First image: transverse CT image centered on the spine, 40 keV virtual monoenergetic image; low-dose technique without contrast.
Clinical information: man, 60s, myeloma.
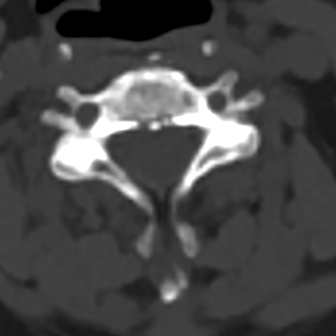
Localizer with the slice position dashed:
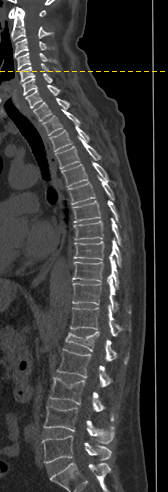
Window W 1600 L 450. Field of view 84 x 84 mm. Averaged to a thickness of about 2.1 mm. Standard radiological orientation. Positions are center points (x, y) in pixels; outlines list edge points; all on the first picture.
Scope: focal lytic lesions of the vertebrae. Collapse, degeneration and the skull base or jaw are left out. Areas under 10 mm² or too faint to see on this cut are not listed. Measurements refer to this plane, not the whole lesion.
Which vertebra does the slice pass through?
This is C5.
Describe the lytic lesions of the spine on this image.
No focal lytic lesion is marked on this image.